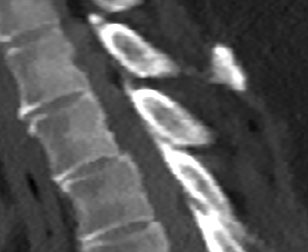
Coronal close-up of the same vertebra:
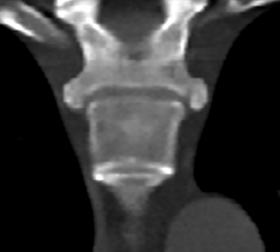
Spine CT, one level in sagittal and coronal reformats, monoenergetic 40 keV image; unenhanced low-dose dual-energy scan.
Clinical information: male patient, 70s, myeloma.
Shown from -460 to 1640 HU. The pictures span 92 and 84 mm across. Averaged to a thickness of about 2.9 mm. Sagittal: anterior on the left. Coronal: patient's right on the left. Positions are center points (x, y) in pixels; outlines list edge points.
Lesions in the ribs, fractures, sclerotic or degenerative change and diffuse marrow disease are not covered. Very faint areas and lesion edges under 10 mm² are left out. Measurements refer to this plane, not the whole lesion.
Region: thoracic spine.
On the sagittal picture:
No lytic lesion is recorded on this cut.
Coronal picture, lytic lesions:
No focal lytic lesion is marked on this image.